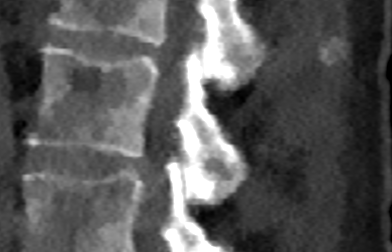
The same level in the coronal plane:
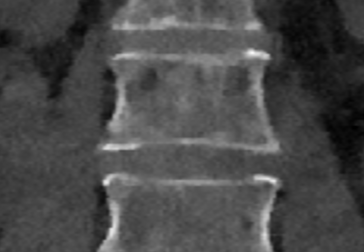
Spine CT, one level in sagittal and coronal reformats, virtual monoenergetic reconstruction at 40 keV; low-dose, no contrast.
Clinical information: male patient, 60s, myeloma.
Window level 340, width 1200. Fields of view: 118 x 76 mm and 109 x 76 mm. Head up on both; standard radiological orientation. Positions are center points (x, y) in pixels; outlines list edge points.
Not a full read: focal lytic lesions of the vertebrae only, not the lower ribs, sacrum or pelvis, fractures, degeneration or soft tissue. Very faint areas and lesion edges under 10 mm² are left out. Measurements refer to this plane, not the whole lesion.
Region: lumbar spine.
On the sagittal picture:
- Osteolytic lesion, 10 mm, at center (85, 79).
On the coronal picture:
Osteolytic lesion, 8 mm, at center (149, 78).
Osteolytic lesion, 10 mm, at center (236, 78).
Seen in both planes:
The lesion at center (85, 79) (sagittal) is the one at center (149, 78) (coronal): 9 mm front to back, 7 mm side to side, 8 mm tall.